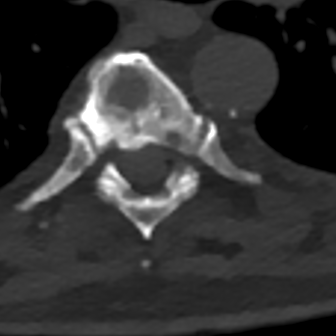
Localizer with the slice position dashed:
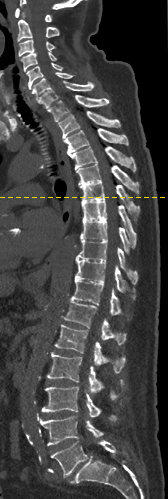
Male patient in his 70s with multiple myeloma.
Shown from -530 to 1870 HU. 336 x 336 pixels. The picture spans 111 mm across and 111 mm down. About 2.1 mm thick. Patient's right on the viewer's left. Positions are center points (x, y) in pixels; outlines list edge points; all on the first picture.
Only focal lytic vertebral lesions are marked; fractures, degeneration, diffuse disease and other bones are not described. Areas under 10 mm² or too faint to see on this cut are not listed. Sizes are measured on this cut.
Top picture: axial CT of the spine, zoomed in, virtual monoenergetic reconstruction at 40 keV; low-dose technique without contrast.
The slice cuts parts of T6 and T7.
Lesions:
14 x 13 mm osteolytic lesion, at center (127, 88). Osteolytic lesion, 5 x 4 mm, at center (173, 138).
In all, two osteolytic lesions on this image. The largest measures 14 x 13 mm.